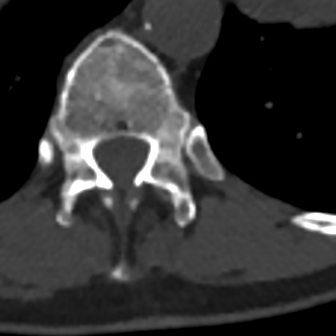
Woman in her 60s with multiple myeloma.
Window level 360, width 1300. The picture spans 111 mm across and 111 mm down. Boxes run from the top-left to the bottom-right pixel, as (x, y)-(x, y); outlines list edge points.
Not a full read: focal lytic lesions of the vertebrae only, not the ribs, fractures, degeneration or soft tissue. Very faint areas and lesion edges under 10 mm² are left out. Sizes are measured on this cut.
Axial CT of the spine, zoomed in, monoenergetic 40 keV image; unenhanced low-dose dual-energy scan.
Thoracic spine.
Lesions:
Osteolytic lesion, 5 by 3 mm, at (101, 38)-(114, 46).